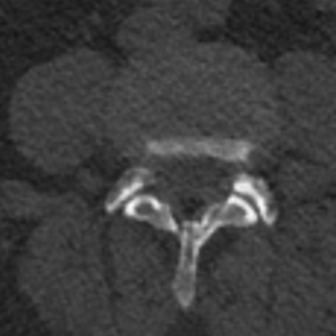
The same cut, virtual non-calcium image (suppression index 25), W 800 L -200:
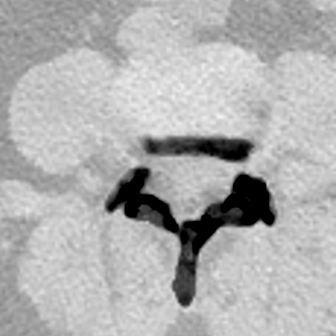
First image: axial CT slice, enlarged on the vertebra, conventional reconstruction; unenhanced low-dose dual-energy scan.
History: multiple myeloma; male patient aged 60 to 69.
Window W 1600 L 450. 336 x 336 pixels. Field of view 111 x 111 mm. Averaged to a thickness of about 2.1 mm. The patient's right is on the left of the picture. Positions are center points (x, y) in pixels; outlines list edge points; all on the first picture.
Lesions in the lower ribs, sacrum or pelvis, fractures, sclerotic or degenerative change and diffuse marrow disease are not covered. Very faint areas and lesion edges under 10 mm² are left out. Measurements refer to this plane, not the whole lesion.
Lumbar spine.
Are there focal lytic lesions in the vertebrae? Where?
No focal lytic lesion is marked on this image.